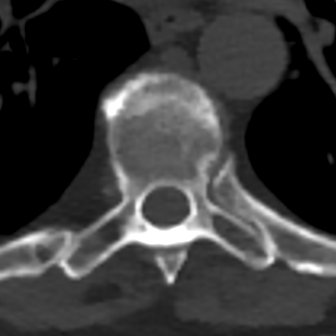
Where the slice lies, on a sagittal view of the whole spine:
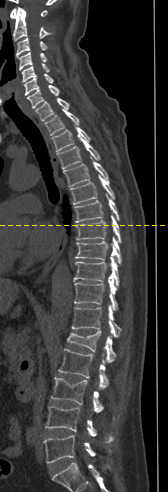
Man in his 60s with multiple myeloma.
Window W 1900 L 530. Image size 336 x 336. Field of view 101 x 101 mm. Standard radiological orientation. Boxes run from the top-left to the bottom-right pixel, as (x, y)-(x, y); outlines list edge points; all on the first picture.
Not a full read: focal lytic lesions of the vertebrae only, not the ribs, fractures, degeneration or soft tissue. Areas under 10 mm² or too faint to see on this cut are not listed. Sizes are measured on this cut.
First image: transverse CT image centered on the spine, monoenergetic 40 keV image; low-dose, no contrast.
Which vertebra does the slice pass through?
The slice cuts parts of T7 and T8.
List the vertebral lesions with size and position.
No lytic lesion was outlined on this cut.